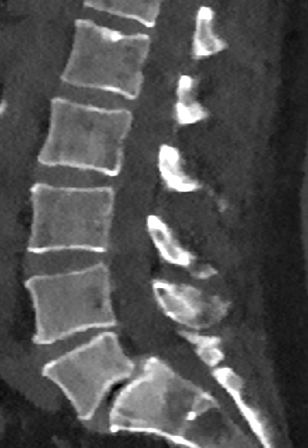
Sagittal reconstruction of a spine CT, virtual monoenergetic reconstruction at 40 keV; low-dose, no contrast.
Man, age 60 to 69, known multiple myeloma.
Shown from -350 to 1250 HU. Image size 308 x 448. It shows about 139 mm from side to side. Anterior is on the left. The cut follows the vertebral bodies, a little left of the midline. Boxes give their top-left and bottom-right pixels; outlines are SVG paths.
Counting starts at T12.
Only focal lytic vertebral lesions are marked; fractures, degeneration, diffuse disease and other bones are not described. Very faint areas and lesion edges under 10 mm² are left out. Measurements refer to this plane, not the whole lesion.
Levels shown: T12 to L5.
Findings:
| Finding | Size | Location |
|---|---|---|
| lytic lesion | 9 by 5 mm | x1=40 y1=224 x2=51 y2=244 |